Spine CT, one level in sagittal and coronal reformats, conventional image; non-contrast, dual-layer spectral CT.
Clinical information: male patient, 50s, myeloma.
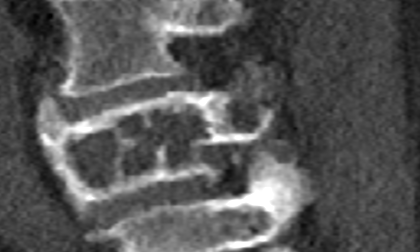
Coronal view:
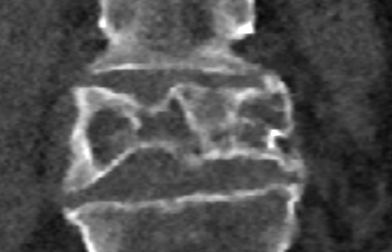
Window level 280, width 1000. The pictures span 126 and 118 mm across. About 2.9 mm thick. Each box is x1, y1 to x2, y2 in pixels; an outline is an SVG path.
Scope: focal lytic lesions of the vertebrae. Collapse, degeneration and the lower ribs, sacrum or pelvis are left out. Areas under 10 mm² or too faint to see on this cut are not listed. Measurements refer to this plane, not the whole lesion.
The pictures show the lumbar spine.
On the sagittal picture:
[{"label": "lytic lesion", "size": "17 by 14 mm", "location": "x1=69 y1=131 x2=117 y2=186"},
{"label": "lytic lesion", "size": "29 by 18 mm", "location": "outline M191 109L196 110L194 114L205 125V135L189 141L190 159L174 168L167 161V145L158 144L153 147L150 170L125 173V156L144 137L126 134L118 125L121 120L136 115L144 127H149L154 110L187 115Z"},
{"label": "lytic lesion", "size": "10 by 8 mm", "location": "x1=232 y1=102 x2=257 y2=130"}]
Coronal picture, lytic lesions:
[{"label": "lytic lesion", "size": "21 by 13 mm", "location": "in 2 parts (size of the first), outline M174 102L182 108L186 128L193 137L198 138L201 152L184 150L181 145L162 136L136 134L142 125V118L166 113L168 106Z and x1=89 y1=107 x2=127 y2=162"},
{"label": "lytic lesion", "size": "8 by 6 mm", "location": "x1=241 y1=127 x2=266 y2=146"},
{"label": "lytic lesion", "size": "11 by 10 mm", "location": "x1=249 y1=94 x2=283 y2=126"},
{"label": "lytic lesion", "size": "10 by 5 mm", "location": "x1=205 y1=220 x2=237 y2=236"}]